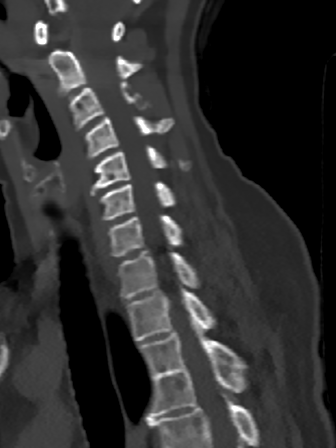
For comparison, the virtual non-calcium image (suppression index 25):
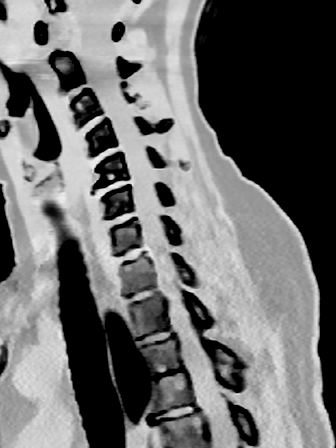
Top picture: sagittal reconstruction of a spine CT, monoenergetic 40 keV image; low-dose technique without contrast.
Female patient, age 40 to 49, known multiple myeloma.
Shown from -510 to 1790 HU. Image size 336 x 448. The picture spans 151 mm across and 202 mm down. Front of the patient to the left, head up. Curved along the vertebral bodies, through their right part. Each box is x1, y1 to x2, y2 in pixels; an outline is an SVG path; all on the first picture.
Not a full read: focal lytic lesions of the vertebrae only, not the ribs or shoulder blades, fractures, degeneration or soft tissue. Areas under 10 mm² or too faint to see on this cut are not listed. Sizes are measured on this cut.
The image shows C1 to T5.
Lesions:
6 x 4 mm focal osteolytic lesion, at x1=56 y1=60 x2=67 y2=69. 5 x 3 mm focal osteolytic lesion, at x1=175 y1=379 x2=182 y2=389. 4 x 4 mm focal osteolytic lesion, at x1=192 y1=418 x2=200 y2=426.
In all, three focal osteolytic lesions on this image.